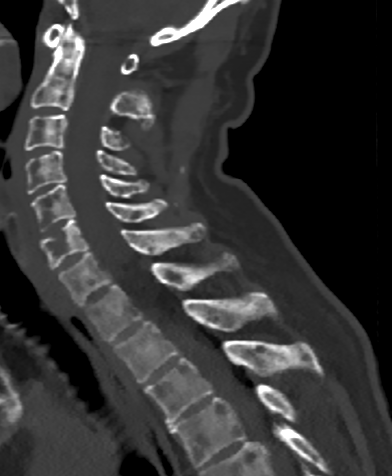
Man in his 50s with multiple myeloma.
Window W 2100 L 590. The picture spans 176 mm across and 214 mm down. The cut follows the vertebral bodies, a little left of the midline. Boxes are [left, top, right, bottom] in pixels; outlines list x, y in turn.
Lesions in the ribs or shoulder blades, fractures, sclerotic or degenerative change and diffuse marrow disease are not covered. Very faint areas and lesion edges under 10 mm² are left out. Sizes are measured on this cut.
Sagittal CT reformat of the spine, monoenergetic 40 keV image; unenhanced low-dose dual-energy scan.
The image shows C1 to T5.
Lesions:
- 12 x 5 mm lytic lesion, at [31, 119, 44, 143].
- 12 x 5 mm lytic lesion, at [30, 159, 42, 185].
- 17 x 7 mm lytic lesion, at [41, 194, 57, 227].
- 11 x 9 mm lytic lesion, at [47, 232, 66, 255].
- 5 x 4 mm lytic lesion, at [74, 281, 82, 290].
- 8 x 6 mm lytic lesion, at [154, 382, 170, 398].
- 5 x 4 mm lytic lesion, at [178, 366, 188, 374].
- 12 x 7 mm lytic lesion, at [193, 434, 209, 459].
- 6 x 5 mm lytic lesion, at [215, 404, 225, 414].
- Partly shown lytic lesion, at [230, 464, 240, 475].
- 6 x 4 mm lytic lesion, at [245, 453, 255, 462].